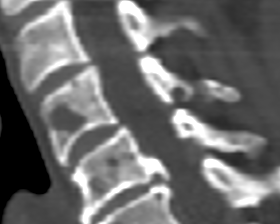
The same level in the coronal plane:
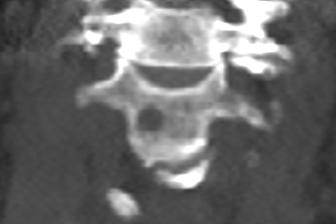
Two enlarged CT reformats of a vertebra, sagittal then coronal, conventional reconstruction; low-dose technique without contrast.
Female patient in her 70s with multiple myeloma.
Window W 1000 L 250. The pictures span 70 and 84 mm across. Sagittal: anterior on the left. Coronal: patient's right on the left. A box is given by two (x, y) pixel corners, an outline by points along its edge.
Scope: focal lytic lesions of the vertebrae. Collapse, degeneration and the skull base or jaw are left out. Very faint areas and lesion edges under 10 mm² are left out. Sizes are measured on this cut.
Cervical spine.
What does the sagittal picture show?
Focal osteolytic lesion, 9 mm, at (48, 103)-(85, 132).
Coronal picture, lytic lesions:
7 mm focal osteolytic lesion, at (138, 103)-(164, 130).
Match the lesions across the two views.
Sagittal (48, 103)-(85, 132) matches coronal (138, 103)-(164, 130); AP 9 mm, transverse 7 mm, craniocaudal 7 mm.